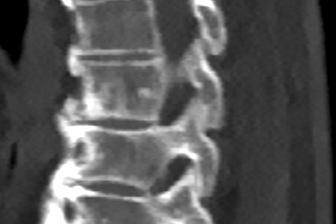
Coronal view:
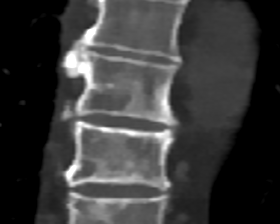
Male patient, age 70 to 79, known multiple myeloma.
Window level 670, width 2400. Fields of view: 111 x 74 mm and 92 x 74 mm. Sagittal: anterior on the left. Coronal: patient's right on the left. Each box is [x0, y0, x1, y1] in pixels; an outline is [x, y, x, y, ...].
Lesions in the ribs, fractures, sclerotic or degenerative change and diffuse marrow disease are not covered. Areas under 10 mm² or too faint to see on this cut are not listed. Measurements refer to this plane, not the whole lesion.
Sagittal and coronal CT close-ups of one vertebra, virtual monoenergetic reconstruction at 40 keV; unenhanced low-dose dual-energy scan.
The pictures show the thoracic spine.
Centered on T6. Neighbors in view: T5, T7 and T8.
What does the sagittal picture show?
- Focal lytic lesion, 8 x 4 mm, at [123, 72, 135, 95].
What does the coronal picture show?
- Focal lytic lesion, 8 x 3 mm, at [144, 73, 154, 95].
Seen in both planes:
The lesion at [123, 72, 135, 95] (sagittal) is the one at [144, 73, 154, 95] (coronal): 4 mm front to back, 3 mm side to side, 8 mm tall.